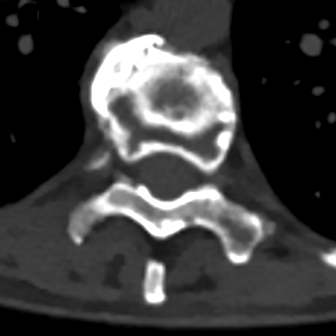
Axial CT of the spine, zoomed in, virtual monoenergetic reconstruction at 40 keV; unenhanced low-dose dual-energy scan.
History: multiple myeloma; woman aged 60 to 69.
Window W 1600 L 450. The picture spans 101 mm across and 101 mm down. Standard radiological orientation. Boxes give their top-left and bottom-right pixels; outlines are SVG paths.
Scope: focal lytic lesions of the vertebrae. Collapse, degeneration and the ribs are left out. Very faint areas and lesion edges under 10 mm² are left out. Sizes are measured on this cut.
The slice lies in the thoracic spine.
Vertebra: x1=69 y1=35 x2=258 y2=262.
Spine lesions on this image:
35 x 16 mm focal osteolytic lesion, outline M127 95L132 97L133 113L145 125L167 129L184 137L198 134L213 123H222V130L212 140L216 154L203 157L183 145L160 139H141L131 150L130 129L122 124L110 109L112 102Z.
Total: one focal osteolytic lesion.